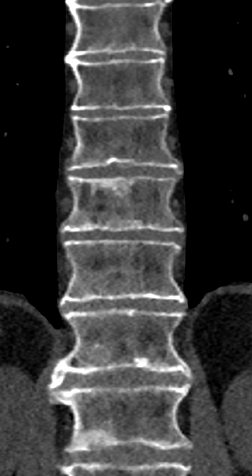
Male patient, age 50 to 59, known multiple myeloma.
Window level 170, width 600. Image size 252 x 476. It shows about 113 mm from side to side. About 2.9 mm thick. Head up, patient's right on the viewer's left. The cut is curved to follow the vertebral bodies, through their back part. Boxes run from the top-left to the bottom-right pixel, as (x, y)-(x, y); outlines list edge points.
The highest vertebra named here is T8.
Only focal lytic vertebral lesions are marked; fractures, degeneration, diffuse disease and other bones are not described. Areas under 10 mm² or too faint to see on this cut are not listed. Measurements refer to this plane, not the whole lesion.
Coronal CT reformat of the spine, monoenergetic 80 keV image; low-dose technique without contrast.
Vertebrae in view: T8 to L3.
Findings:
0.8 x 0.6 cm focal lytic lesion, at (136, 15)-(150, 27).
1.5 x 0.9 cm focal lytic lesion, outline (84, 125) (92, 127) (94, 130) (107, 132) (107, 136) (111, 138) (107, 143) (107, 147) (105, 148) (102, 144) (85, 145) (87, 129).
1.1 x 0.5 cm focal lytic lesion, at (78, 183)-(90, 206).
0.5 x 0.4 cm focal lytic lesion, at (93, 205)-(103, 214).
1.4 x 0.6 cm focal lytic lesion, at (91, 258)-(120, 270).
0.4 x 0.3 cm focal lytic lesion, at (71, 358)-(77, 366).
0.9 x 0.6 cm focal lytic lesion, at (137, 332)-(155, 347).